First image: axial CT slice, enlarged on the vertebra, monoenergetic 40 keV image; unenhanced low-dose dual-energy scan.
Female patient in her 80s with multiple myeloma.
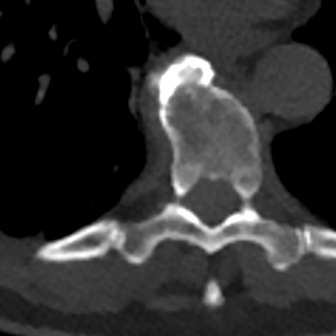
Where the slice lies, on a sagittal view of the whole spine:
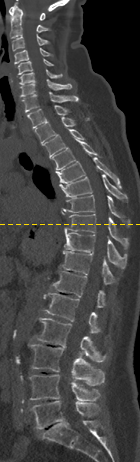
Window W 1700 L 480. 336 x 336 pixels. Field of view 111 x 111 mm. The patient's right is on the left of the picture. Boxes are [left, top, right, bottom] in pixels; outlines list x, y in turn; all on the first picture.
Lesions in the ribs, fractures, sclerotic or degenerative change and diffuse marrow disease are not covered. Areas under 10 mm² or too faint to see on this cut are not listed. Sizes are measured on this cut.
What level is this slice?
This is T9.
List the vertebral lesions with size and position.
No lytic lesion is recorded on this cut.